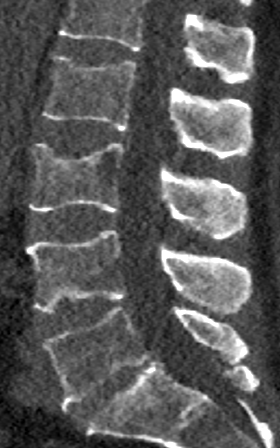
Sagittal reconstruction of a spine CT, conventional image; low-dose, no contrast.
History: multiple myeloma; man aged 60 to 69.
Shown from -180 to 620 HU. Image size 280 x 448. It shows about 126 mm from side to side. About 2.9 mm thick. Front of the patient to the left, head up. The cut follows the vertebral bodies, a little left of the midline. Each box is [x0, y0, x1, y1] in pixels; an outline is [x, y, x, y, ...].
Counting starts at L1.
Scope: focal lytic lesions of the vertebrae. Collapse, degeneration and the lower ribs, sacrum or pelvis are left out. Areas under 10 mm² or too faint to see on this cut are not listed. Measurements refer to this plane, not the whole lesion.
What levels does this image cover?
Levels shown: L1 to L5.
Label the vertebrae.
L1: [60, 0, 254, 82]
L2: [42, 56, 252, 157]
L3: [29, 144, 245, 239]
L4: [25, 231, 252, 313]
L5: [45, 308, 248, 403]
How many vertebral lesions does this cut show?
Four lytic lesions.
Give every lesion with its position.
Lytic lesion, partly visible, at [76, 0, 89, 11].
Lytic lesion, 23 x 11 mm, at [97, 152, 120, 202]; about 40 HU inside.
Lytic lesion, 22 x 14 mm, outline [114, 259, 117, 259, 119, 267, 116, 271, 117, 276, 121, 277, 118, 283, 123, 285, 123, 288, 102, 289, 101, 287, 95, 287, 93, 289, 84, 289, 85, 287, 83, 285, 77, 283, 80, 283, 81, 280, 86, 277, 98, 277, 97, 275, 103, 269, 97, 263, 97, 260, 102, 260, 104, 265, 111, 265, 114, 262]; about 60 HU inside.
Lytic lesion, 39 x 19 mm, outline [114, 315, 122, 315, 126, 322, 124, 330, 134, 342, 142, 347, 143, 352, 139, 356, 117, 352, 125, 350, 125, 343, 101, 335, 88, 335, 84, 344, 80, 346, 80, 351, 76, 353, 68, 353, 65, 347, 58, 345, 58, 343, 65, 342, 67, 337, 74, 332, 88, 332, 100, 329, 104, 324, 112, 323]; about 60 HU inside.